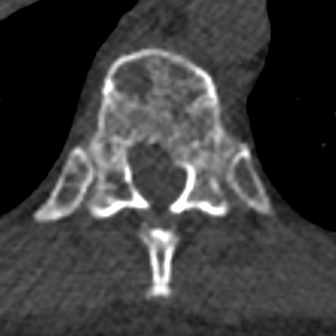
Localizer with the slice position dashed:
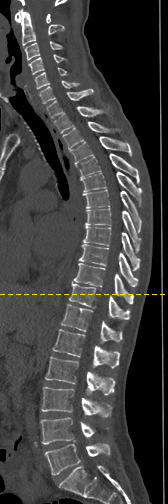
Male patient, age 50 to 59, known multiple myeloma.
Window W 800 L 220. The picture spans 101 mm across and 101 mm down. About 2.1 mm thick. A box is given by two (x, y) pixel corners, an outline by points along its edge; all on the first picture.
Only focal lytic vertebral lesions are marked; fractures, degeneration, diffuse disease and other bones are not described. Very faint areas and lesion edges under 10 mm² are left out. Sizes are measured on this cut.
Top picture: axial CT of the spine, zoomed in, conventional reconstruction; low-dose technique without contrast.
Levels in the slice: T10 and T11.
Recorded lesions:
[{"label": "osteolytic lesion", "size": "8 x 4 mm", "location": "(108, 174)-(128, 197)"},
{"label": "osteolytic lesion", "size": "11 x 10 mm", "location": "(117, 61)-(152, 97)"},
{"label": "osteolytic lesion", "size": "6 x 4 mm", "location": "(171, 101)-(186, 117)"}]